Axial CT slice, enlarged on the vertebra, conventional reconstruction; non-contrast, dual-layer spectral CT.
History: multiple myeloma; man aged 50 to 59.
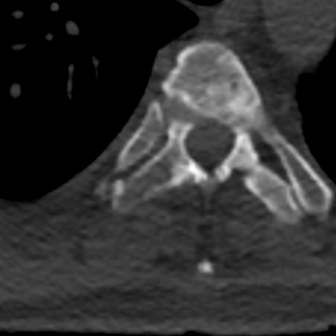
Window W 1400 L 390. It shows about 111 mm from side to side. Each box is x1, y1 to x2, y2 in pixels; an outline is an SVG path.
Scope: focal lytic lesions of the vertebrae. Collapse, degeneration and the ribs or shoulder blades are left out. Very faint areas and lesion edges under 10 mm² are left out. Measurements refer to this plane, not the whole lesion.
Region: thoracic spine.
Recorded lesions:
9 x 5 mm focal osteolytic lesion, at x1=189 y1=53 x2=215 y2=67.
Summary: one focal osteolytic lesion.